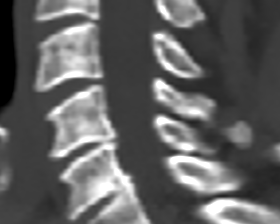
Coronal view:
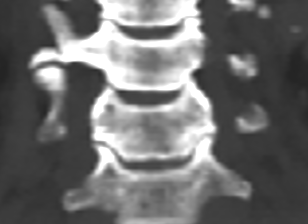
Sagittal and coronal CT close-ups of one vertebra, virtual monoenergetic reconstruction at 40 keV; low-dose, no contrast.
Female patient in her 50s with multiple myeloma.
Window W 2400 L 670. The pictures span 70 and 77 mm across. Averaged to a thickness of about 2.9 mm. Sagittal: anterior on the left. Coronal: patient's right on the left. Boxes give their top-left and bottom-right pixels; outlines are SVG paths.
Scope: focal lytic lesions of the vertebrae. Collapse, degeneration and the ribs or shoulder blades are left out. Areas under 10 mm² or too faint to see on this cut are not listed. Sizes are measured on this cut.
The pictures show the cervical and thoracic spine.
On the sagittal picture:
No focal lytic lesion is marked on this image.
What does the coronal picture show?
No lytic lesion is recorded on this cut.